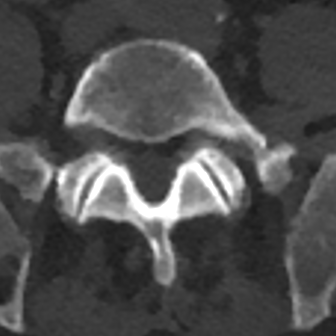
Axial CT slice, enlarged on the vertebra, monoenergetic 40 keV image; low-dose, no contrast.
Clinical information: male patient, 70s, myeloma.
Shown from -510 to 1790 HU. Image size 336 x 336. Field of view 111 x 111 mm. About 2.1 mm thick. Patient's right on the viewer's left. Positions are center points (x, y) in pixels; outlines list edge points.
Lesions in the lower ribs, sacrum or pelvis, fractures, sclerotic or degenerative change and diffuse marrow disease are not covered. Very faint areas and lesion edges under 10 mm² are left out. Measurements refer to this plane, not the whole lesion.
The slice lies in the lumbar spine.
Spine lesions on this image:
No focal lytic lesion is marked on this image.